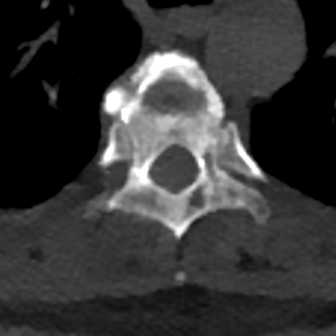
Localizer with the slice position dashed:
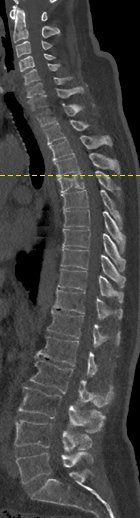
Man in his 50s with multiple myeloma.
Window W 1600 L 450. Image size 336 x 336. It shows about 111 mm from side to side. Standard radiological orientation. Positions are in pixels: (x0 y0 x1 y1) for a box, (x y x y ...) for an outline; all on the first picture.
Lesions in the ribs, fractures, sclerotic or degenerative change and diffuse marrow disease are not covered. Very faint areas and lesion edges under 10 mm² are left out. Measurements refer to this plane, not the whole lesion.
Top picture: axial CT slice, enlarged on the vertebra, 40 keV virtual monoenergetic image; non-contrast, dual-layer spectral CT.
The slice cuts parts of T4 and T5.
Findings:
Lytic lesion, 6 x 4 mm, at (190 189 202 205).